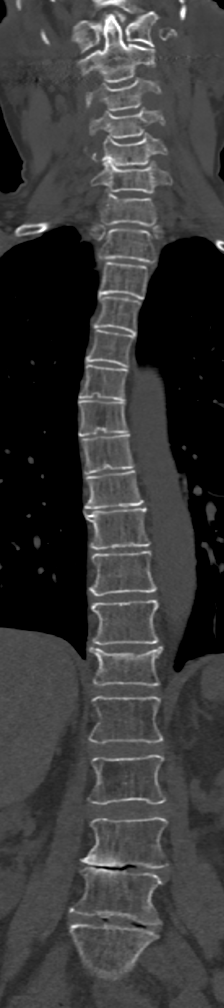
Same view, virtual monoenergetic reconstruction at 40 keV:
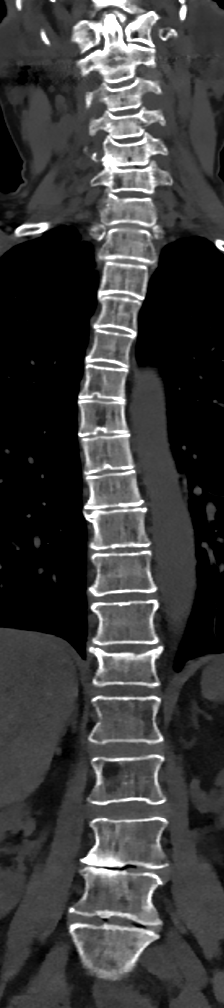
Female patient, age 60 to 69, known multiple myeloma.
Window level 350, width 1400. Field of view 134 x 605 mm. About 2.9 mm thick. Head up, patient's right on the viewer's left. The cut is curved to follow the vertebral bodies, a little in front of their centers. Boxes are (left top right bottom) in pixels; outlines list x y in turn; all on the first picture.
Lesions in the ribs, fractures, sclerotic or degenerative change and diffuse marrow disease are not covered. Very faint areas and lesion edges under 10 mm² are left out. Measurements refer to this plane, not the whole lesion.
First image: coronal CT reformat of the spine, conventional image; low-dose, no contrast.
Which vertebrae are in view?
The image shows C1 to L5.
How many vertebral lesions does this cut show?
20 focal lytic lesions.
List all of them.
- Focal lytic lesion, 1.2 x 0.8 cm, at (106 54 124 67).
- Focal lytic lesion, 0.7 x 0.2 cm, at (105 91 116 94).
- Focal lytic lesion, 0.9 x 0.6 cm, at (114 174 123 188).
- Focal lytic lesion, 1.3 x 0.7 cm, at (104 233 117 253).
- Focal lytic lesion, 0.8 x 0.6 cm, at (143 246 153 259).
- Focal lytic lesion, 0.5 x 0.3 cm, at (105 282 109 289).
- Focal lytic lesion, 0.6 x 0.2 cm, at (121 279 124 288).
- Focal lytic lesion, 1.0 x 0.4 cm, at (135 278 143 293).
- Focal lytic lesion, 1.0 x 0.5 cm, at (114 343 121 359).
- Focal lytic lesion, 1.1 x 0.7 cm, at (96 409 108 426).
- Focal lytic lesion, 1.4 x 1.1 cm, at (89 442 110 462).
- Focal lytic lesion, 0.8 x 0.6 cm, at (99 483 109 493).
- Focal lytic lesion, 0.9 x 0.7 cm, at (100 561 113 574).
- Focal lytic lesion, 0.6 x 0.4 cm, at (110 720 118 727).
- Focal lytic lesion, 1.9 x 1.1 cm, at (134 705 152 735).
- Focal lytic lesion, 2.1 x 1.7 cm, at (102 763 129 793).
- Focal lytic lesion, 0.6 x 0.3 cm, at (133 775 137 784).
- Focal lytic lesion, 0.7 x 0.4 cm, at (119 896 127 905).
- Focal lytic lesion, 0.7 x 0.6 cm, at (84 941 93 951).
- Focal lytic lesion, 0.6 x 0.4 cm, at (106 960 116 966).